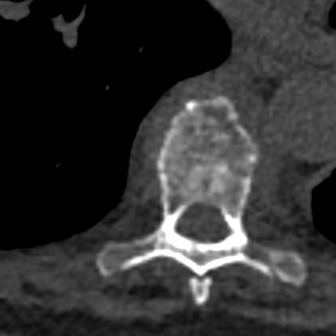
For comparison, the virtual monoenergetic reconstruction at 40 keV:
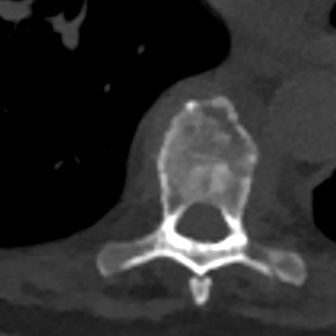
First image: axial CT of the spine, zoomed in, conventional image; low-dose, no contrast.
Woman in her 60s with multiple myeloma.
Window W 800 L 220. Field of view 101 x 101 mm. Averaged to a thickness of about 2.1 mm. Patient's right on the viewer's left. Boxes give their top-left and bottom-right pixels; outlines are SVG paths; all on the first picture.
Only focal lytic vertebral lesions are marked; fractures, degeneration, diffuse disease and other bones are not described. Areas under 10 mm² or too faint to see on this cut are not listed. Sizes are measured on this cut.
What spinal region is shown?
The slice lies in the thoracic spine.
The vertebra's cross-section is at x1=97 y1=97 x2=304 y2=281.
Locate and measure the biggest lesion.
1.5 x 0.5 cm focal osteolytic lesion, outline M205 106L223 110L227 120L233 123L238 143L232 140L216 118L203 111Z.
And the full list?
0.7 x 0.4 cm focal osteolytic lesion, at x1=168 y1=186 x2=182 y2=207.
1.5 x 0.5 cm focal osteolytic lesion, outline M205 106L223 110L227 120L233 123L238 143L232 140L216 118L203 111Z.